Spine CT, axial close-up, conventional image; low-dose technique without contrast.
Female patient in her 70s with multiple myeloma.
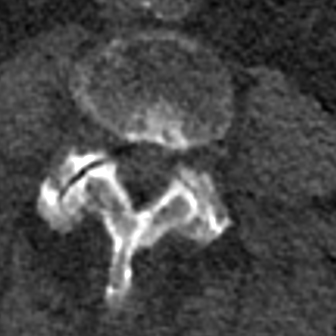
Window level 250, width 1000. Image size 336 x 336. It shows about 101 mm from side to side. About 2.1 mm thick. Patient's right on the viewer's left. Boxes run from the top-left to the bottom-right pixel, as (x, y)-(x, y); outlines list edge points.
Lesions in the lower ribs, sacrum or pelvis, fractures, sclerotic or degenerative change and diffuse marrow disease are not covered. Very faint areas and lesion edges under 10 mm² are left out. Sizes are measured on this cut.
The slice lies in the lumbar spine.
Levels in the slice: L4 and L5.
L4 lies at (59, 32)-(230, 304).
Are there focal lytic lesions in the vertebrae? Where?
Osteolytic lesion, 11 x 6 mm, at (187, 52)-(220, 72).
In all, one osteolytic lesion on this image.